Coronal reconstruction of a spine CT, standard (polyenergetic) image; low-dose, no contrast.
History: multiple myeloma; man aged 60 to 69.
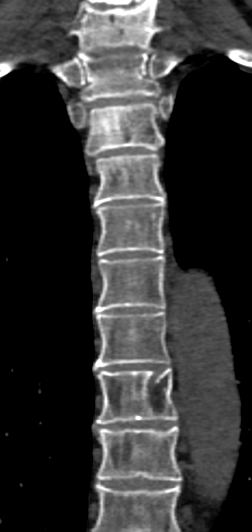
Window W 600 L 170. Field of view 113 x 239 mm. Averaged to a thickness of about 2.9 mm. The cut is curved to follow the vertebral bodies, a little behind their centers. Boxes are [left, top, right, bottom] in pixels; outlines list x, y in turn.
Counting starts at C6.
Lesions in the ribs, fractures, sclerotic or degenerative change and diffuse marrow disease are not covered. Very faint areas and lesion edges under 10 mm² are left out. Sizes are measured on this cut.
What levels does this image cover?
Levels shown: C6 to T9.
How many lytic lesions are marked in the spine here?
Eight osteolytic lesions.
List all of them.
Osteolytic lesion, 17 x 6 mm, at [88, 57, 125, 70]; about 100 HU inside.
Osteolytic lesion, 5 x 3 mm, at [124, 130, 130, 140].
Osteolytic lesion, 9 x 5 mm, seen as 2 separate areas, of which the first was measured, [135, 109, 152, 122] and [142, 119, 154, 134].
Osteolytic lesion, 8 x 4 mm, at [110, 171, 121, 186].
Osteolytic lesion, 16 x 7 mm, at [107, 378, 121, 412]; about 20 HU inside.
Osteolytic lesion, 17 x 9 mm, at [147, 376, 167, 412]; about 0 HU inside.
Osteolytic lesion, 13 x 10 mm, at [109, 439, 132, 463]; about 40 HU inside.
Osteolytic lesion, partly visible, at [163, 515, 169, 531].